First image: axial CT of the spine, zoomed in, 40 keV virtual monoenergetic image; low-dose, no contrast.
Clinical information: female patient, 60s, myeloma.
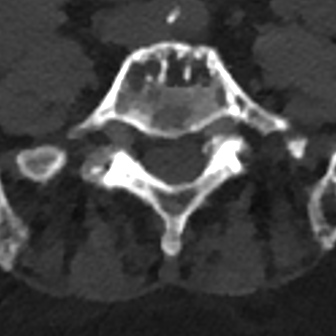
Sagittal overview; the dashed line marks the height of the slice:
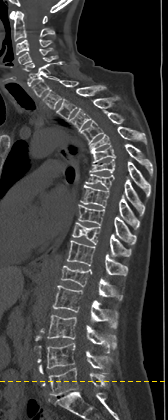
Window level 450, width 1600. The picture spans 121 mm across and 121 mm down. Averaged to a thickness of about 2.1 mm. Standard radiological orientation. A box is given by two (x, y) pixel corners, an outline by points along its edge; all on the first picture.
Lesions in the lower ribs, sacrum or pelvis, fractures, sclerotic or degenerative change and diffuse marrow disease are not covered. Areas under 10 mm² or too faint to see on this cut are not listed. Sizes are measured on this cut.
This is L5.
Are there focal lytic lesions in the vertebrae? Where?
Lytic lesion, 18 by 12 mm, seen as 2 separate areas, of which the first was measured, outline (172, 53) (178, 60) (186, 58) (182, 69) (182, 77) (186, 81) (191, 77) (191, 61) (202, 60) (211, 77) (209, 85) (168, 86) (168, 57) and outline (149, 60) (156, 60) (160, 64) (160, 69) (157, 75) (147, 74) (144, 77) (145, 84) (136, 92) (129, 86) (126, 75) (135, 63) (145, 63).
Lytic lesion, 12 by 7 mm, outline (162, 109) (183, 109) (186, 114) (178, 127) (172, 124) (162, 127) (153, 118) (153, 115).
Lytic lesion, 11 by 6 mm, outline (179, 193) (189, 193) (190, 199) (184, 205) (178, 203) (170, 211) (166, 210) (162, 197) (175, 196).